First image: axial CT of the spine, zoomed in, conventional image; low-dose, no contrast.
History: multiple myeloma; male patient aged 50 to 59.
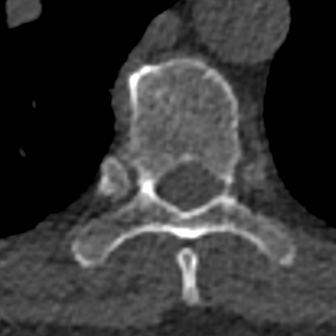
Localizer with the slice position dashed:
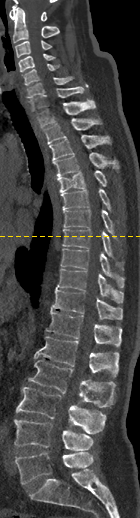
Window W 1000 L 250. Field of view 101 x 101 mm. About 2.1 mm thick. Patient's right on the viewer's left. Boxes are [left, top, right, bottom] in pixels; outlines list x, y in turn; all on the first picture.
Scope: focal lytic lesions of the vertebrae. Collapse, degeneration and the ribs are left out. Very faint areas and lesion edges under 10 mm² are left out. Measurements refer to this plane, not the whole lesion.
Levels in the slice: T7 and T8.
Vertebra: [72, 57, 295, 266].
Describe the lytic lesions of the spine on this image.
No lytic lesion was outlined on this cut.